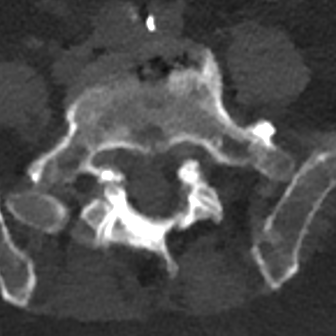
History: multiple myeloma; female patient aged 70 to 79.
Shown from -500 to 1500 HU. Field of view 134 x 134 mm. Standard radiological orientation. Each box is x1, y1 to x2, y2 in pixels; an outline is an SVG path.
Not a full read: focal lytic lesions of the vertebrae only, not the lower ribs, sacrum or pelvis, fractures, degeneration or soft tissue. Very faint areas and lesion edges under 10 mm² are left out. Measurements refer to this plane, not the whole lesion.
Axial CT slice, enlarged on the vertebra, virtual monoenergetic reconstruction at 40 keV; non-contrast, dual-layer spectral CT.
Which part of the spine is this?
Lumbar spine.
The slice passes through L5.
Vertebra: x1=28 y1=56 x2=293 y2=270.
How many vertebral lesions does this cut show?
Two focal lytic lesions.
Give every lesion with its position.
Focal lytic lesion, 13 x 7 mm, at x1=133 y1=124 x2=164 y2=141.
Focal lytic lesion, 12 x 6 mm, at x1=223 y1=135 x2=247 y2=156.